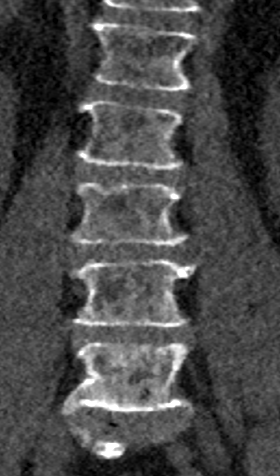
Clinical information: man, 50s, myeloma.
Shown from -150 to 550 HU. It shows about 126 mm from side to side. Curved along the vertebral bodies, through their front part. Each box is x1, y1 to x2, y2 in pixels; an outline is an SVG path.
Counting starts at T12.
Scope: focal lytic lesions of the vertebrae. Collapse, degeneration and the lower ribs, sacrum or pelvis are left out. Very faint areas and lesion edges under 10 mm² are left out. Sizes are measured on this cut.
Coronal CT reformat of the spine, conventional reconstruction; unenhanced low-dose dual-energy scan.
The image shows T12 to L5.
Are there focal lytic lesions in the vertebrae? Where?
- 7 mm focal lytic lesion, at x1=127 y1=69 x2=140 y2=76.
- 26 mm focal lytic lesion, at x1=129 y1=36 x2=186 y2=60.
- 10 mm focal lytic lesion, at x1=90 y1=137 x2=106 y2=157.
- 12 mm focal lytic lesion, at x1=121 y1=110 x2=147 y2=131.
- 8 mm focal lytic lesion, at x1=112 y1=195 x2=125 y2=211.
- 19 mm focal lytic lesion, at x1=92 y1=278 x2=128 y2=310.
- 6 mm focal lytic lesion, at x1=144 y1=283 x2=152 y2=295.
- 10 mm focal lytic lesion, at x1=127 y1=368 x2=148 y2=383.